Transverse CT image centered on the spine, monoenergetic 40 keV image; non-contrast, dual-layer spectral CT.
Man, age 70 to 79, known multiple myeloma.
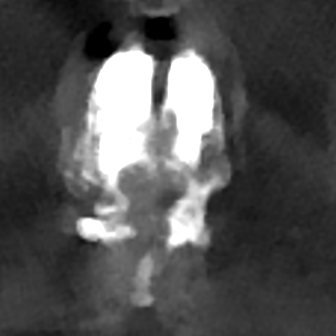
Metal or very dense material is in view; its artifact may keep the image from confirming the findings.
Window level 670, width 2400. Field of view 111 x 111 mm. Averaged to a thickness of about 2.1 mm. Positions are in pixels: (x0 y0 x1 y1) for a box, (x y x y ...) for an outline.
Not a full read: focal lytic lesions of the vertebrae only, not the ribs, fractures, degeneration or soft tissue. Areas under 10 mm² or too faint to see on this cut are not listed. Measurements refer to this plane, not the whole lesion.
The slice lies in the thoracic spine.
Vertebra: (66 43 231 243).
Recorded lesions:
No focal lytic lesion is marked on this image.